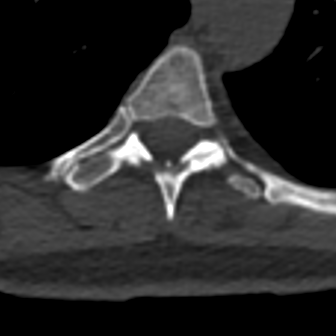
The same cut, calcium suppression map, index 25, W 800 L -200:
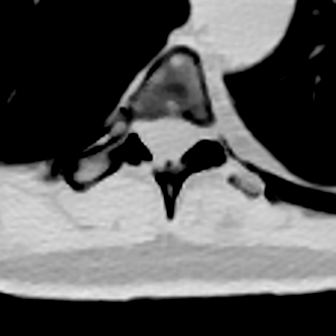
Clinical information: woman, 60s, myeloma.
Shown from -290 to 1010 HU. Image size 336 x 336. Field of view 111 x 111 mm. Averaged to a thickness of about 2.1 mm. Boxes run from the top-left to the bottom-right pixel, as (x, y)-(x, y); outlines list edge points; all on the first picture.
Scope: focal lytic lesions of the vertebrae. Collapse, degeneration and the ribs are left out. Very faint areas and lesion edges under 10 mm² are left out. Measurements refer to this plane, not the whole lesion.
Top picture: spine CT, axial close-up, conventional reconstruction; unenhanced low-dose dual-energy scan.
The slice lies in the thoracic spine.
The slice cuts parts of T4 and T5.
Spine lesions on this image:
No focal lytic lesion is marked on this image.